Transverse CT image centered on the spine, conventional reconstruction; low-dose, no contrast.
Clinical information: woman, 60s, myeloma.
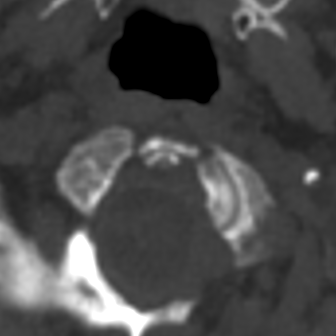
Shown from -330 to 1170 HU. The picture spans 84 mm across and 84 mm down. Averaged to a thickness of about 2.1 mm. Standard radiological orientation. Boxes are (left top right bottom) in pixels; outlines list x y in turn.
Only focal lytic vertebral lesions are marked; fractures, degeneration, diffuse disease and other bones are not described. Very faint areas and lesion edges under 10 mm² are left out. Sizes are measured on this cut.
The slice passes through C1.
Vertebra: (114 130 271 265).
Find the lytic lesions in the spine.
No lytic lesion was outlined on this cut.